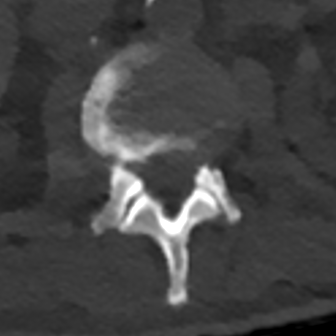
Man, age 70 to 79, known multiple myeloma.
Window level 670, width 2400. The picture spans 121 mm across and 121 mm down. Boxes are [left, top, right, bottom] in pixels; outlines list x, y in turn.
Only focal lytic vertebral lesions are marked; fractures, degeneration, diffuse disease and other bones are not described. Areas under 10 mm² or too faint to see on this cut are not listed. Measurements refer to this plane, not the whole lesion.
Axial CT of the spine, zoomed in, virtual monoenergetic reconstruction at 40 keV; non-contrast, dual-layer spectral CT.
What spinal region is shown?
Region: lumbar spine.
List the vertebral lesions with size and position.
No lytic lesion is recorded on this cut.